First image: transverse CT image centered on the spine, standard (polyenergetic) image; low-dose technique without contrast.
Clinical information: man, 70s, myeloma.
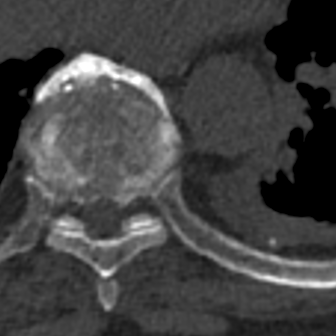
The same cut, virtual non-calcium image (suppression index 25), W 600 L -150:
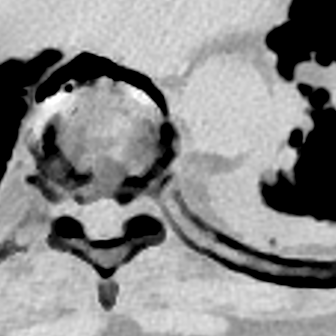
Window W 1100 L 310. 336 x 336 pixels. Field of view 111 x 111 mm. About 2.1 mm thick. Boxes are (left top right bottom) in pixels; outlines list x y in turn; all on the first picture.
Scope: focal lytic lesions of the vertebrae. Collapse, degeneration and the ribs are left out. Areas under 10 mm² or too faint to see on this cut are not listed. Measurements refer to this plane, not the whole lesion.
Thoracic spine.
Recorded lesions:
No focal lytic lesion is marked on this image.